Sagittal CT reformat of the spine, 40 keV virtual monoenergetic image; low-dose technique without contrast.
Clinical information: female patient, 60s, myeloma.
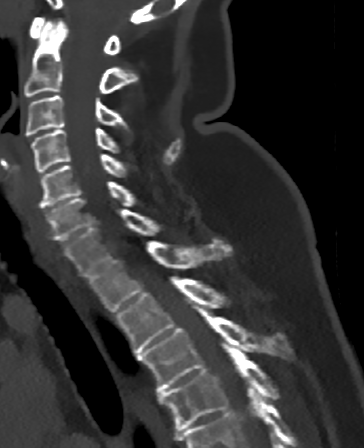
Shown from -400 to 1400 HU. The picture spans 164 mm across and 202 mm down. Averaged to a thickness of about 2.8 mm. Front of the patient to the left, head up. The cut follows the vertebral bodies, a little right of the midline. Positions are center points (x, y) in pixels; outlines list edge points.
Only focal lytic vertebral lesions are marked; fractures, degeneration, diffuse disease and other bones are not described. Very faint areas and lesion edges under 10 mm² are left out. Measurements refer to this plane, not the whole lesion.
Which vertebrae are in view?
Levels shown: C1 to T5.
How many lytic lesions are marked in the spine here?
Three lytic lesions.
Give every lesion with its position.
Lytic lesion, 6 by 4 mm, at center (43, 63).
Lytic lesion, 13 by 4 mm, seen as 2 separate areas, of which the first was measured, center (183, 406) and center (197, 398).
Lytic lesion, partly visible, at center (219, 444).